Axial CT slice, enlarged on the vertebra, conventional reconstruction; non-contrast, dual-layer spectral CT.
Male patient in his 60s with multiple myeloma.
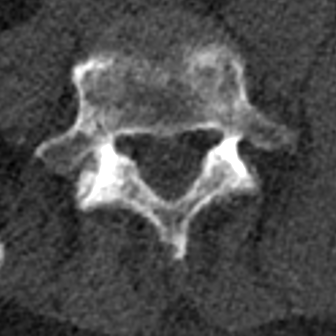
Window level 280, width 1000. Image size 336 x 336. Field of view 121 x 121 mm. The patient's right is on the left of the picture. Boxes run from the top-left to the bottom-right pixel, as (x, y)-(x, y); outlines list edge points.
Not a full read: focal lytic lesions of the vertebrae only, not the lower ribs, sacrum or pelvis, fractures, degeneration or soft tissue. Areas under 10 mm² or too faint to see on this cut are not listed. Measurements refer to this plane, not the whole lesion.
The slice lies in the lumbar spine.
Recorded lesions:
- Focal lytic lesion, 24 by 15 mm, at (129, 79)-(190, 121); mean about 60 HU.